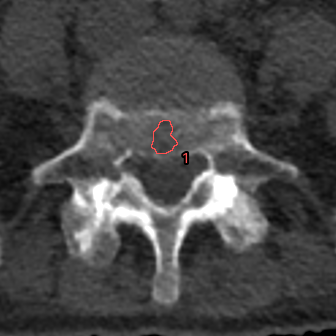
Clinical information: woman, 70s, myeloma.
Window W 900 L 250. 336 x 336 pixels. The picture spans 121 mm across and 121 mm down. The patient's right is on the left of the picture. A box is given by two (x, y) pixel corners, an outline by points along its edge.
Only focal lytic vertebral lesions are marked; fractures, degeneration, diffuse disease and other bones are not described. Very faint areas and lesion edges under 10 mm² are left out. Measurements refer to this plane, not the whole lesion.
Transverse CT image centered on the spine, standard (polyenergetic) image; unenhanced low-dose dual-energy scan.
The slice lies in the lumbar spine.
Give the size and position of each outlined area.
1. 12 x 9 mm lytic lesion, at (152, 121)-(176, 152); mean about 60 HU.